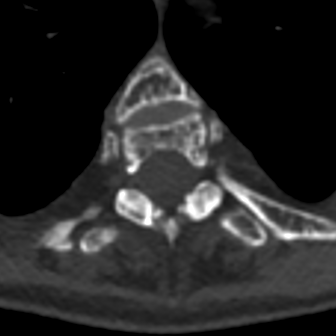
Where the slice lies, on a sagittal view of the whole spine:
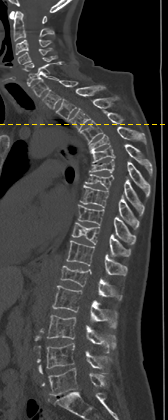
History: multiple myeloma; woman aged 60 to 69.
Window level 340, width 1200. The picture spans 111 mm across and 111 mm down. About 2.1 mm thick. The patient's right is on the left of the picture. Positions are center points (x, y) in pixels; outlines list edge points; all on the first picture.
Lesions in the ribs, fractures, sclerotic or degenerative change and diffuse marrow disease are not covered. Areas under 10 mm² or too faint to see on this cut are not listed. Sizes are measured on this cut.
Top picture: axial CT of the spine, zoomed in, conventional reconstruction; unenhanced low-dose dual-energy scan.
The slice cuts parts of T3, T4 and T5.
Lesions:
16 mm focal lytic lesion, outline (153, 74) (167, 77) (168, 86) (166, 88) (161, 86) (159, 90) (155, 90) (152, 85) (147, 85) (138, 99) (132, 105) (128, 105) (126, 100) (135, 85).
Total: one focal lytic lesion.